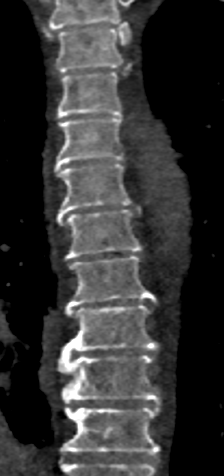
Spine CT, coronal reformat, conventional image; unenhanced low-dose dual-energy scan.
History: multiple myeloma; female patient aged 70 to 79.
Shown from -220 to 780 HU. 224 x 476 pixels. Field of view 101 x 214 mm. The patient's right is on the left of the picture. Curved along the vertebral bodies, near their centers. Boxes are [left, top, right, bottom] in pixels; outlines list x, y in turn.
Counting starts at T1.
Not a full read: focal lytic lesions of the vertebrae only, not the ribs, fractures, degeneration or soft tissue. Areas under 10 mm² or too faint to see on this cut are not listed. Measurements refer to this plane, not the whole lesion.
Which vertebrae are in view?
Levels shown: T1 to T11.
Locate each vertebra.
T1: [50, 0, 120, 28]
T2: [56, 28, 122, 71]
T3: [58, 73, 122, 117]
T4: [56, 119, 122, 168]
T5: [58, 164, 130, 216]
T6: [58, 210, 140, 258]
T7: [67, 257, 155, 309]
T8: [58, 306, 157, 363]
T9: [59, 356, 159, 401]
T10: [61, 408, 159, 454]
T11: [61, 464, 155, 475]
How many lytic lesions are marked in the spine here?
Four lytic lesions.
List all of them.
- Lytic lesion, 8 x 4 mm, at [69, 81, 78, 97].
- Lytic lesion, 14 x 11 mm, at [89, 360, 114, 389]; about 100 HU inside.
- Lytic lesion, 11 x 4 mm, at [91, 434, 114, 446].
- Lytic lesion, 11 x 7 mm, at [123, 419, 138, 442]; about 60 HU inside.